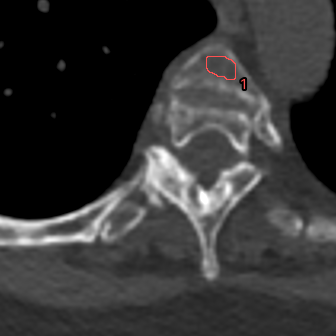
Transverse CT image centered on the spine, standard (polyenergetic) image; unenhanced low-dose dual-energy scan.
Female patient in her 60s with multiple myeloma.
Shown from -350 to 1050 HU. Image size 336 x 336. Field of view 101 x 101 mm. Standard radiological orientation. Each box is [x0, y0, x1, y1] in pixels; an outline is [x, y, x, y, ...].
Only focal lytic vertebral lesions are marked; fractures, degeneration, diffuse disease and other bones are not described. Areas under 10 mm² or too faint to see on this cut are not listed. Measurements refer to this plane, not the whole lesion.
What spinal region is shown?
Region: thoracic spine.
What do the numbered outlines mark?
1. Osteolytic lesion, 1.0 x 0.6 cm, at [207, 57, 234, 78].